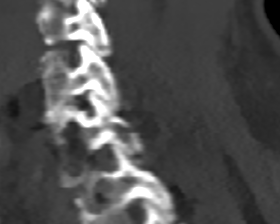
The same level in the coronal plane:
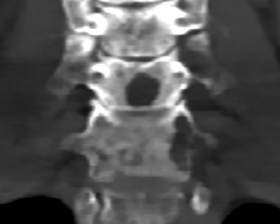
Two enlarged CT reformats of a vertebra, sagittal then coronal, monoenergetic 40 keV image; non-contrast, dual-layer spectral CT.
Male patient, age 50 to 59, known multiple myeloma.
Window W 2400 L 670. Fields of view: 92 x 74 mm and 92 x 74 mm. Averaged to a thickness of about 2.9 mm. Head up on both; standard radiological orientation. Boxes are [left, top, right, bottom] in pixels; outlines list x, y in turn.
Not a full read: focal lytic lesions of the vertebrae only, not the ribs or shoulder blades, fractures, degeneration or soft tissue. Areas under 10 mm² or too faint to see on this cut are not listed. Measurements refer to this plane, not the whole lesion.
Cervical and thoracic spine.
Centered on C7. Also in view: C5, C6, T1 and T2.
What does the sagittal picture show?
[{"label": "focal osteolytic lesion", "size": "1.8 x 0.7 cm", "location": "[63, 122, 86, 176]"},
{"label": "focal osteolytic lesion", "size": "0.4 x 0.3 cm", "location": "[95, 193, 106, 203]"}]
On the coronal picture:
[{"label": "focal osteolytic lesion", "size": "1.2 x 1.0 cm", "location": "[125, 73, 157, 106]"},
{"label": "focal osteolytic lesion", "size": "0.7 x 0.3 cm", "location": "seen as 2 separate areas, of which the first was measured, [90, 148, 110, 160] and [129, 155, 141, 165]"},
{"label": "focal osteolytic lesion", "size": "1.9 x 0.8 cm", "location": "[169, 115, 194, 171]"}]
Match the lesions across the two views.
Sagittal [63, 122, 86, 176] matches coronal [169, 115, 194, 171]; AP 8 mm, transverse 8 mm, craniocaudal 19 mm.